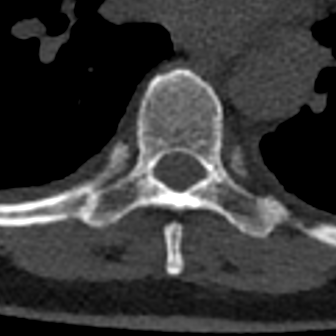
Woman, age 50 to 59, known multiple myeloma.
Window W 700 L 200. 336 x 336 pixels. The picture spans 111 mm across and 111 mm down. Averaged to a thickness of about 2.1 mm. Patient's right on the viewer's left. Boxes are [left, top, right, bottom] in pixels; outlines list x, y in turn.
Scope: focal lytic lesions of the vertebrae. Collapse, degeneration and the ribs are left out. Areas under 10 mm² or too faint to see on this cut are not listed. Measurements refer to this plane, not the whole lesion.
Spine CT, axial close-up, monoenergetic 80 keV image; unenhanced low-dose dual-energy scan.
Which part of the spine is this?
The slice lies in the thoracic spine.
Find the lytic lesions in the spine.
No focal lytic lesion is marked on this image.